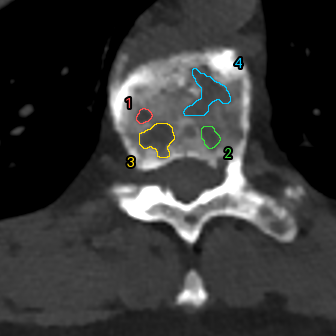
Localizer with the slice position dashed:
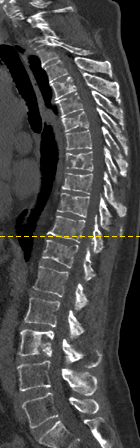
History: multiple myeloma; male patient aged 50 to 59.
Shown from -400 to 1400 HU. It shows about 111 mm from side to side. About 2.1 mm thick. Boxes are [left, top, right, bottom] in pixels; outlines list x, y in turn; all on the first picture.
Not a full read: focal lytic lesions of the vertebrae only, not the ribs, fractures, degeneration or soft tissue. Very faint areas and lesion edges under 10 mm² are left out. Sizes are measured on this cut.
Top picture: transverse CT image centered on the spine, virtual monoenergetic reconstruction at 40 keV; non-contrast, dual-layer spectral CT.
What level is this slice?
Levels in the slice: T10 and T11.
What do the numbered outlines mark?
1. Focal lytic lesion, 5 x 4 mm, at [137, 109, 151, 122].
2. Focal lytic lesion, 7 x 5 mm, at [202, 127, 219, 147].
3. Focal lytic lesion, 12 x 10 mm, at [140, 124, 173, 156].
4. Focal lytic lesion, 16 x 14 mm, outline [194, 69, 223, 86, 229, 100, 223, 102, 216, 98, 207, 105, 207, 110, 203, 114, 185, 114, 188, 107, 202, 98, 202, 87, 193, 74].